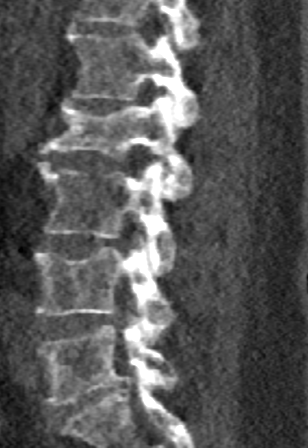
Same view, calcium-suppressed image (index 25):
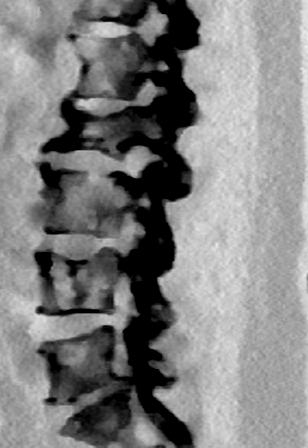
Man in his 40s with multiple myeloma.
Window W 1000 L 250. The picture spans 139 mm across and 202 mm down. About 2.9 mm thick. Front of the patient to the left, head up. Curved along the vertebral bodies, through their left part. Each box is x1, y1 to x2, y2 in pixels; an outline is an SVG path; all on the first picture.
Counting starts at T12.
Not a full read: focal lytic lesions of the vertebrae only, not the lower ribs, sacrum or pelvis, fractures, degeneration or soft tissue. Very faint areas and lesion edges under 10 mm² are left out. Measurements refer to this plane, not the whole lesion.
Top picture: sagittal CT reformat of the spine, standard (polyenergetic) image; unenhanced low-dose dual-energy scan.
The image shows T12 to L5.
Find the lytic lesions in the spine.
7 x 4 mm focal osteolytic lesion, at x1=105 y1=5 x2=119 y2=14. 6 x 4 mm focal osteolytic lesion, at x1=99 y1=78 x2=111 y2=87. 6 x 2 mm focal osteolytic lesion, at x1=83 y1=127 x2=95 y2=134. 31 x 25 mm focal osteolytic lesion, outline M91 173L110 179L113 191L127 197L121 206L113 204L109 198H101L100 204L93 200H86L83 208L95 210L97 225L93 229H89L83 222L78 225L73 224L79 217L63 208L66 205V196L60 186L62 176H68L69 184H80L86 187L88 185L84 183Z; mean about 60 HU. 22 x 10 mm focal osteolytic lesion, in 2 parts (size of the first), outline M56 261L66 266L63 269V275L71 279L69 282V289L76 293L75 296L69 298L65 308H62L57 303V298L61 293L55 289V282L59 279V276L52 271L53 263Z and outline M90 264L99 266L101 268L100 271L106 275L104 281L107 287H96V292L93 295H90L92 289L96 287L93 283L94 275H77L80 269H84Z; mean about 70 HU. 16 x 10 mm focal osteolytic lesion, outline M85 340L89 341L86 345L87 353L80 364L73 366L64 363L60 359L65 356L64 350L68 346H79L81 342Z; mean about 40 HU.
Summary: six focal osteolytic lesions. Largest: 31 x 25 mm.